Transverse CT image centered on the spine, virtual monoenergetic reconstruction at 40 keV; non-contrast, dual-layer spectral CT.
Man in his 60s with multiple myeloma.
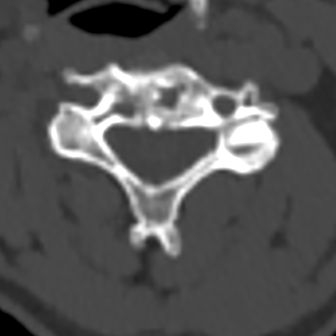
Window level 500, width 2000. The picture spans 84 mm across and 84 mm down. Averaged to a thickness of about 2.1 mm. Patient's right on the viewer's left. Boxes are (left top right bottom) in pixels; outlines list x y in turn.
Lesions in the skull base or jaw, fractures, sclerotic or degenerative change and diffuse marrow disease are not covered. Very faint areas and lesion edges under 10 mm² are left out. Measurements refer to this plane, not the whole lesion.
Region: cervical spine.
Levels in the slice: C4 and C5.
Vertebra: (44 64 277 254).
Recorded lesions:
Focal lytic lesion, 0.5 x 0.3 cm, at (114 103 135 116). 0.8 x 0.4 cm focal lytic lesion, at (158 85 183 106).
Total: two focal lytic lesions. The largest measures 0.8 x 0.4 cm.